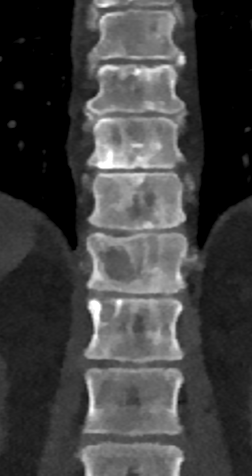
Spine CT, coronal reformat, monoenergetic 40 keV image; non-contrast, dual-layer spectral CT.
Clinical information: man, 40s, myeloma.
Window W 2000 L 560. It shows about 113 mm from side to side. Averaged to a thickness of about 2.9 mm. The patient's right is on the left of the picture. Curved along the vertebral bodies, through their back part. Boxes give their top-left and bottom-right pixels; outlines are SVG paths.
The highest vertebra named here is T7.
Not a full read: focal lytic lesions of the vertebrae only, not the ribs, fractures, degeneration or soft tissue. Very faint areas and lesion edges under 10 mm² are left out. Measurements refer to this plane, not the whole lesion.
Vertebrae in view: T7 to L3.
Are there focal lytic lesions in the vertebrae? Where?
8 x 5 mm osteolytic lesion, at x1=109 y1=128 x2=120 y2=143. 6 x 4 mm osteolytic lesion, at x1=145 y1=192 x2=153 y2=205. 18 x 13 mm osteolytic lesion, at x1=99 y1=247 x2=133 y2=279. Osteolytic lesion, 8 x 6 mm, at x1=132 y1=316 x2=144 y2=332.
In all, four osteolytic lesions on this image. Largest: 18 x 13 mm.